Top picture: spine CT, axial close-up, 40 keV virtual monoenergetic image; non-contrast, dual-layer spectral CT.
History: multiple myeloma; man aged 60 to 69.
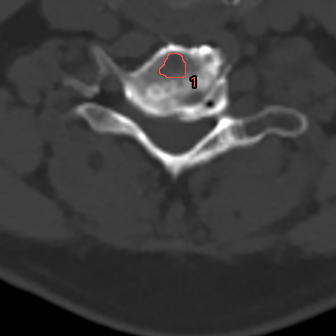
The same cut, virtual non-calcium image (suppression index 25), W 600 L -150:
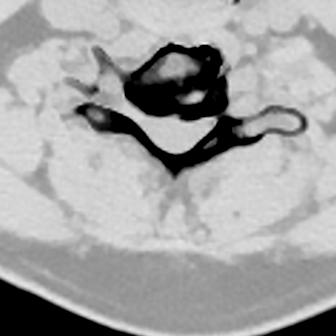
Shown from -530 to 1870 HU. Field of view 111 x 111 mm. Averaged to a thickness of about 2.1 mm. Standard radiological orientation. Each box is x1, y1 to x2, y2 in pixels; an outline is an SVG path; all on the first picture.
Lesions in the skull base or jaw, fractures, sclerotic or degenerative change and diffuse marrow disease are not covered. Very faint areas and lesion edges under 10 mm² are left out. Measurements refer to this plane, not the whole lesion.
Region: cervical spine.
Levels in the slice: C6 and C7.
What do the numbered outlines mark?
1. 0.9 x 0.7 cm lytic lesion, at x1=160 y1=54 x2=184 y2=76.